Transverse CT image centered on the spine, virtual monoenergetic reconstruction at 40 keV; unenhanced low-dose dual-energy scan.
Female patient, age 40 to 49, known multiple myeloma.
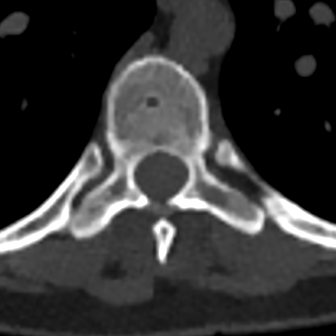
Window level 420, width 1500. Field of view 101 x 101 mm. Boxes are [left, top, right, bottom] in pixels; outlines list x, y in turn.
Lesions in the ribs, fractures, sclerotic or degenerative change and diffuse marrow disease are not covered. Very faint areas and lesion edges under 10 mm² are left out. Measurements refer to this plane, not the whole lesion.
The slice lies in the thoracic spine.
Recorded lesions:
Lytic lesion, 10 by 6 mm, outline [193, 104, 198, 106, 198, 121, 201, 127, 193, 135, 187, 135, 186, 116, 180, 112, 179, 107, 190, 107].